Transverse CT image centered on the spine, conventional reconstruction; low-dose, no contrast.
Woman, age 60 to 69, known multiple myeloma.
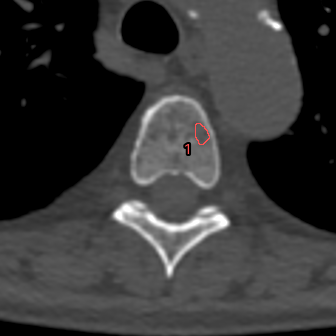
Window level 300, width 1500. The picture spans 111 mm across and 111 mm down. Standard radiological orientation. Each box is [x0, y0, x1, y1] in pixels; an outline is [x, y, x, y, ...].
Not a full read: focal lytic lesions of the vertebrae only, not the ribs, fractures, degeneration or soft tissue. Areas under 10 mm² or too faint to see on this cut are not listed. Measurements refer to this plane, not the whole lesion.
Region: thoracic spine.
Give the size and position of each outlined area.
1. Osteolytic lesion, 7 mm, at [196, 124, 208, 143].